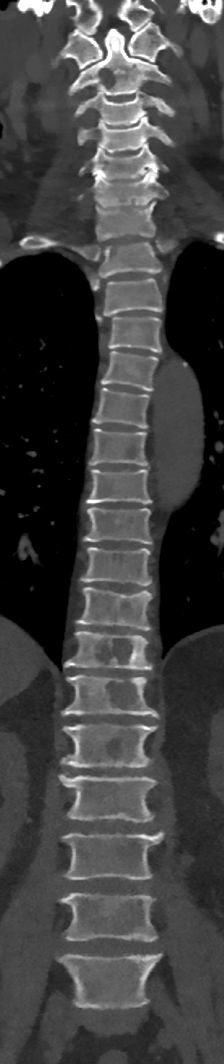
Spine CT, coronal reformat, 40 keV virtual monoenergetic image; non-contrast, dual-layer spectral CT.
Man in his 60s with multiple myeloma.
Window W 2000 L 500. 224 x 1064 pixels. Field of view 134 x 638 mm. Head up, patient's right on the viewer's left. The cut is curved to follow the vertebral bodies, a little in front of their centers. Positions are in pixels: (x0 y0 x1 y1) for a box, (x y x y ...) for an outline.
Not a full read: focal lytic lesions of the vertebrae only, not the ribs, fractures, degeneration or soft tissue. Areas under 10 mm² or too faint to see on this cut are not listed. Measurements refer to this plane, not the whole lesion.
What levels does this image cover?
Levels shown: C1 to L5.
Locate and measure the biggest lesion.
24 x 16 mm osteolytic lesion, outline (114 638 126 638 132 645 132 651 126 663 120 663 118 659 113 656 109 659 109 663 105 664 104 661 97 659 95 656 105 641 110 649 113 646).
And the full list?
- 13 x 9 mm osteolytic lesion, at (99 68 115 88).
- 6 x 3 mm osteolytic lesion, at (110 248 115 255).
- 14 x 9 mm osteolytic lesion, at (125 440 140 458).
- 6 x 4 mm osteolytic lesion, at (120 600 128 607).
- 24 x 16 mm osteolytic lesion, outline (114 638 126 638 132 645 132 651 126 663 120 663 118 659 113 656 109 659 109 663 105 664 104 661 97 659 95 656 105 641 110 649 113 646).
- 21 x 16 mm osteolytic lesion, outline (125 679 135 687 136 697 133 703 128 704 126 708 122 709 110 700 111 695 105 688 105 685 111 681 116 683 123 683).
- 13 x 9 mm osteolytic lesion, at (106 738 121 758).